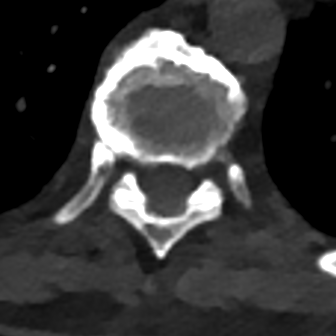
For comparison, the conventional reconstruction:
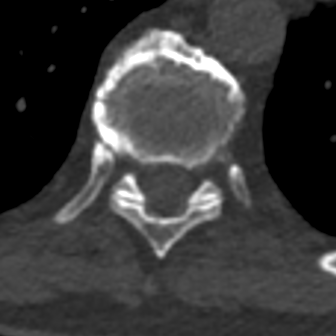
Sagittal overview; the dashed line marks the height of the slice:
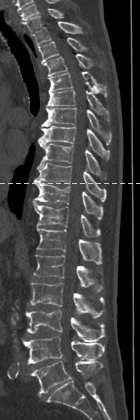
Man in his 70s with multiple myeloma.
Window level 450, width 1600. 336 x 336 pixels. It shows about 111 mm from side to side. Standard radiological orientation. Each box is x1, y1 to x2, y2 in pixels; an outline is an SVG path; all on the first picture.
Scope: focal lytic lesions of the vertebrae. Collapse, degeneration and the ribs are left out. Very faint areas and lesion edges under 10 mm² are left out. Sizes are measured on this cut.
Top picture: axial CT of the spine, zoomed in, 40 keV virtual monoenergetic image; non-contrast, dual-layer spectral CT.
The slice cuts parts of T9 and T10.
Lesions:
No lytic lesion was outlined on this cut.